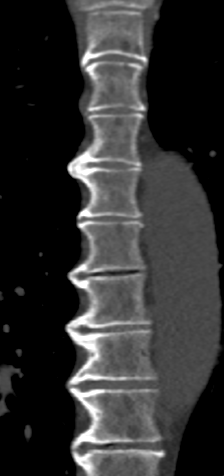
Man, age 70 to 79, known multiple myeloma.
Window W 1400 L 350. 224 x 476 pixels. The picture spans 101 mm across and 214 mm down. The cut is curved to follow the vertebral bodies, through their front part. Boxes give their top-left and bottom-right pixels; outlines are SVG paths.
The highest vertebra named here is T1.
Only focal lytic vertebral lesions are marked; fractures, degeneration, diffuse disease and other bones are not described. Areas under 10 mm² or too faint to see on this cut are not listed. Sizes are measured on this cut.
Coronal CT reformat of the spine, conventional reconstruction; low-dose, no contrast.
Vertebrae in view: T1 to T10.
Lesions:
- 6 x 5 mm osteolytic lesion, at x1=120 y1=40 x2=130 y2=51.
- 4 x 4 mm osteolytic lesion, at x1=115 y1=224 x2=123 y2=232.
- 12 x 6 mm osteolytic lesion, at x1=118 y1=288 x2=132 y2=311; mean about 60 HU.
- 7 x 6 mm osteolytic lesion, at x1=126 y1=426 x2=140 y2=438.